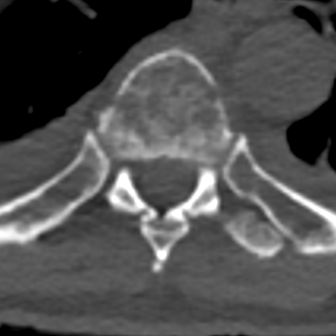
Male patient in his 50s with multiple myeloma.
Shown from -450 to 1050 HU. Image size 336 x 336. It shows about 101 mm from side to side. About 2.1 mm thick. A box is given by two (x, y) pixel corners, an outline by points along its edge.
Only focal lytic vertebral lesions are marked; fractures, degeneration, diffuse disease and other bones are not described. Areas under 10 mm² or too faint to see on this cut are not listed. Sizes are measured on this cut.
Spine CT, axial close-up, standard (polyenergetic) image; non-contrast, dual-layer spectral CT.
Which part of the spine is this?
Thoracic spine.
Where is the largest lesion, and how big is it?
Focal lytic lesion, 14 by 12 mm, outline (123, 95) (133, 95) (139, 104) (145, 104) (151, 95) (159, 96) (162, 102) (161, 112) (155, 115) (151, 115) (146, 109) (137, 112) (137, 118) (146, 130) (144, 135) (122, 121) (122, 112) (116, 108) (116, 102).
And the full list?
Focal lytic lesion, 14 by 12 mm, outline (123, 95) (133, 95) (139, 104) (145, 104) (151, 95) (159, 96) (162, 102) (161, 112) (155, 115) (151, 115) (146, 109) (137, 112) (137, 118) (146, 130) (144, 135) (122, 121) (122, 112) (116, 108) (116, 102).
Focal lytic lesion, 7 by 5 mm, seen as 2 separate areas, of which the first was measured, (176, 64)-(197, 84) and (154, 66)-(172, 74).
Focal lytic lesion, 7 by 6 mm, seen as 3 separate areas, of which the first was measured, (195, 107)-(216, 128), (204, 88)-(219, 100) and (173, 120)-(184, 132).